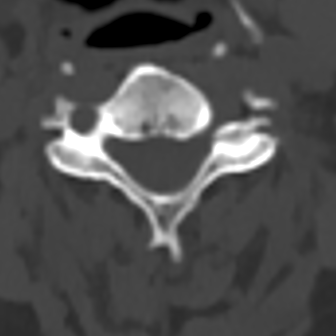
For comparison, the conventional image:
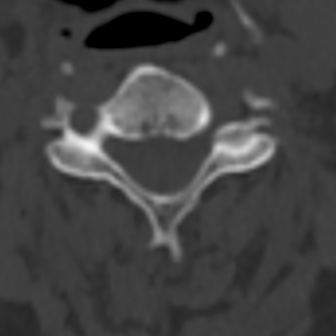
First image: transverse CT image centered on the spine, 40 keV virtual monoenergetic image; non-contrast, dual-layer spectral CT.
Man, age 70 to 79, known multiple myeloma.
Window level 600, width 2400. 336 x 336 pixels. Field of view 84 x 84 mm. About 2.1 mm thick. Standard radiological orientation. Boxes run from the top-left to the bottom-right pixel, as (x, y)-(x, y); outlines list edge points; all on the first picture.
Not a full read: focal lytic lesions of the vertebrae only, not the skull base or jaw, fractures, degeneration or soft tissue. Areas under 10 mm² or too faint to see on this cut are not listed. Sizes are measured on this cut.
Cervical spine.
The vertebra's cross-section is at (44, 63)-(278, 257).
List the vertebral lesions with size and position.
No lytic lesion is recorded on this cut.